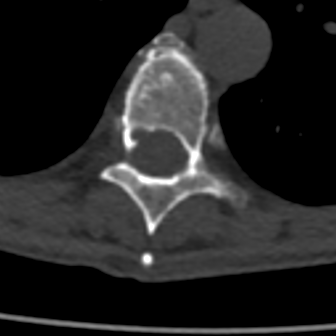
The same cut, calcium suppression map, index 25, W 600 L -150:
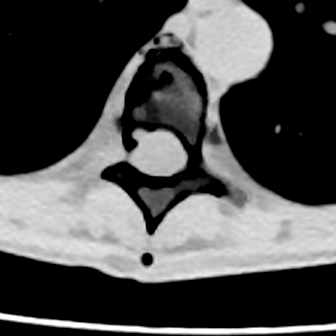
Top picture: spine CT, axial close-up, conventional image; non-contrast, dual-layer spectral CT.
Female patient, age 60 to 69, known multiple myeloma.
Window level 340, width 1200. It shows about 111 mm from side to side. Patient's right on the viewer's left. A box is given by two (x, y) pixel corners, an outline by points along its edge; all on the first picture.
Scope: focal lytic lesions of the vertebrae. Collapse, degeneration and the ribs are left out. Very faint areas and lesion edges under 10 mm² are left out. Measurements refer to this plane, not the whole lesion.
Thoracic spine.
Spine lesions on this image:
No focal lytic lesion is marked on this image.